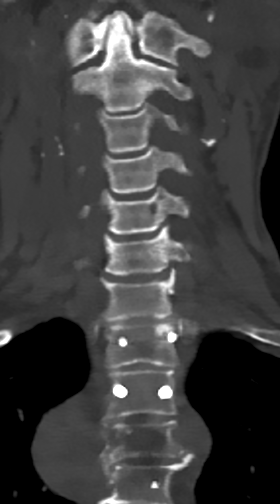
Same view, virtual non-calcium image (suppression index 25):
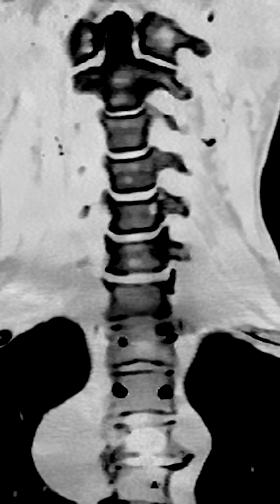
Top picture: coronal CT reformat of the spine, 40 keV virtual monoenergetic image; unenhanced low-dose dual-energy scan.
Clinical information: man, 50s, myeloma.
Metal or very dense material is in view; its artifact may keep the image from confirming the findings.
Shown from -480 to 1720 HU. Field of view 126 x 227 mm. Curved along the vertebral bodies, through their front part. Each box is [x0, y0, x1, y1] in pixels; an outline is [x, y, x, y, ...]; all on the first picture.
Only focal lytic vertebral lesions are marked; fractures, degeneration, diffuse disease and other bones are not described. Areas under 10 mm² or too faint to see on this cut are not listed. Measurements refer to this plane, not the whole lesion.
Levels shown: C1 to T4.
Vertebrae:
C1: [68, 12, 211, 65]
C2: [72, 22, 191, 112]
C3: [100, 104, 177, 152]
C4: [81, 147, 187, 193]
C5: [82, 187, 189, 233]
C6: [77, 226, 189, 275]
C7: [102, 269, 173, 321]
T1: [106, 324, 177, 367]
T2: [104, 369, 175, 417]
T3: [108, 421, 181, 457]
T4: [102, 464, 184, 503]
Spine lesions on this image:
Focal lytic lesion, 4 by 3 mm, at [149, 204, 156, 212].